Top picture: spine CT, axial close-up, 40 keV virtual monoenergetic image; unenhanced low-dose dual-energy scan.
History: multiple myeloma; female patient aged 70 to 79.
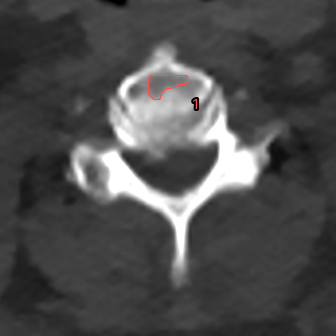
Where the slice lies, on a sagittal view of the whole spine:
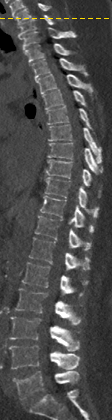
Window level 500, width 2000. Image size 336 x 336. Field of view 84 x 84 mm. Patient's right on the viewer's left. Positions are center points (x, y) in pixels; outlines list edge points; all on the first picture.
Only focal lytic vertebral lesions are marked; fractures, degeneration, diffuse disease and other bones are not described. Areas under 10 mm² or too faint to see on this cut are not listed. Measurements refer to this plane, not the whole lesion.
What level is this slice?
The slice cuts parts of C5 and C6.
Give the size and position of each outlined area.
1. 10 by 6 mm osteolytic lesion, at center (167, 87).